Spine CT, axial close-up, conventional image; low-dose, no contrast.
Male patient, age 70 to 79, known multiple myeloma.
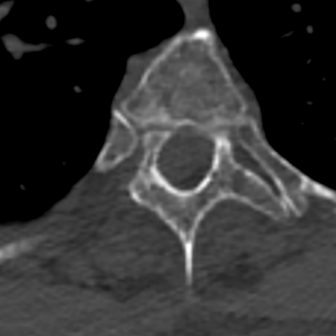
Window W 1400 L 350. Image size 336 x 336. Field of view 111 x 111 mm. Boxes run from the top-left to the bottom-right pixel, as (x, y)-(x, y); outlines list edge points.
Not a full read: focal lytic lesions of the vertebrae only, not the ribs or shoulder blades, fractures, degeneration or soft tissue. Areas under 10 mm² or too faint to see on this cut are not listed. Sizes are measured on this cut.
Thoracic spine.
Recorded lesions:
- Focal lytic lesion, 5 by 3 mm, at (127, 98)-(140, 109).
- Focal lytic lesion, 6 by 3 mm, at (204, 57)-(217, 71).